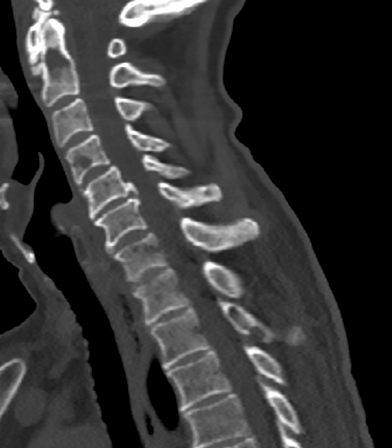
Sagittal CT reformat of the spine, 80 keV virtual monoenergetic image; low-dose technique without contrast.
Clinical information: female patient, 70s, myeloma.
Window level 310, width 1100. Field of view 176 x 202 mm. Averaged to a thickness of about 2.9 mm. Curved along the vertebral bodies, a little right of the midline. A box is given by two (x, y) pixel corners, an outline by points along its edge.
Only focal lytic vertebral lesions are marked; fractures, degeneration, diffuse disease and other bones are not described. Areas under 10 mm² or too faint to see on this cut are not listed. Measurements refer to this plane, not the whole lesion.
Vertebrae in view: C1 to T5.
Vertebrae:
C1: (26, 10)-(127, 63)
C2: (32, 18)-(163, 106)
C3: (52, 96)-(148, 146)
C4: (67, 124)-(168, 183)
C5: (84, 155)-(187, 218)
C6: (95, 182)-(220, 253)
C7: (115, 218)-(257, 281)
T1: (134, 261)-(242, 324)
T2: (150, 302)-(302, 367)
T3: (167, 348)-(285, 409)
T4: (184, 384)-(300, 447)
T5: (228, 419)-(300, 447)
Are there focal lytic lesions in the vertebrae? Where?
14 x 10 mm focal lytic lesion, at (45, 49)-(68, 77).
8 x 6 mm focal lytic lesion, at (74, 155)-(90, 167).
4 x 3 mm focal lytic lesion, at (230, 308)-(237, 317).